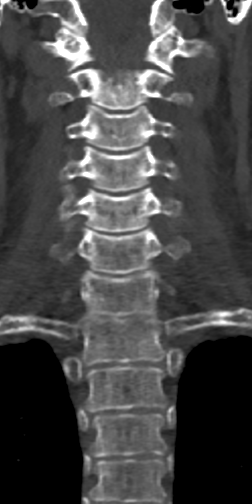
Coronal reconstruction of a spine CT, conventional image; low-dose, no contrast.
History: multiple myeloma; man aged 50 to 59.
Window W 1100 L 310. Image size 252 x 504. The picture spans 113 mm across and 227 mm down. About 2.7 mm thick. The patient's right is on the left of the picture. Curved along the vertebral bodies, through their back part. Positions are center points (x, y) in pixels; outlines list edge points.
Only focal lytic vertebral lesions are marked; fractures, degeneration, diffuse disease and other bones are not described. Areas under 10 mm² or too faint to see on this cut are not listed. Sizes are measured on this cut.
The image shows C1 to T4.
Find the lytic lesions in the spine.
Lytic lesion, 5 by 2 mm, at center (137, 321).
Summary: one lytic lesion.